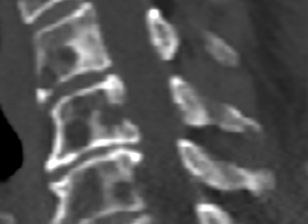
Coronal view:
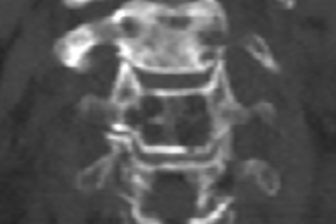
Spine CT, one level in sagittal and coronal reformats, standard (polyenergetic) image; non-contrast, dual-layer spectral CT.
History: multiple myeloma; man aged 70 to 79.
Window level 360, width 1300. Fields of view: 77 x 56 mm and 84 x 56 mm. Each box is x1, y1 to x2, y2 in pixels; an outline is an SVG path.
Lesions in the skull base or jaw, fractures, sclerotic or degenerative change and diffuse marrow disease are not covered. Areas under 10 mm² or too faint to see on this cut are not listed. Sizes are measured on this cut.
Cervical spine.
The pictures are centered on C4. Also in view: C2, C3, C5 and C6.
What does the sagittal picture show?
Osteolytic lesion, 6 by 4 mm, at x1=41 y1=66 x2=56 y2=87.
Osteolytic lesion, 16 by 12 mm, outline M78 96H92L98 103L117 106L125 111L126 117L121 123L113 124V132L109 133L100 123L99 112L93 110L87 117V143L75 149L65 137L64 129L76 117L72 101Z; attenuation near 30 HU.
Osteolytic lesion, partly visible, outline M90 168L98 176L103 193L102 204L78 223H67L68 200Z; attenuation near 50 HU.
Osteolytic lesion, 5 by 4 mm, at x1=115 y1=182 x2=130 y2=200.
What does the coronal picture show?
- Osteolytic lesion, 6 by 3 mm, at x1=203 y1=31 x2=228 y2=44.
- Osteolytic lesion, 12 by 10 mm, outline M144 96H154L162 102V112L151 120L162 126L164 138L155 143L145 142L141 130L124 121L131 109L140 106Z; attenuation near 30 HU.
- Osteolytic lesion, 13 by 9 mm, outline M187 96H200L205 100V109L209 114V138L203 145H181L175 134V119L186 108L183 100Z; attenuation near 20 HU.
- Osteolytic lesion, partly visible, outline M158 170L178 171L196 189L195 212L186 219V223H163L157 215L148 211V195Z; attenuation near 40 HU.
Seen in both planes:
The lesion at x1=41 y1=66 x2=56 y2=87 (sagittal) is the one at x1=203 y1=31 x2=228 y2=44 (coronal): 4 mm front to back, 6 mm side to side, 5 mm tall.
The lesion at x1=64 y1=96 x2=126 y2=149 (sagittal) is the one at x1=175 y1=96 x2=209 y2=147 (coronal): 16 mm front to back, 9 mm side to side, 13 mm tall.